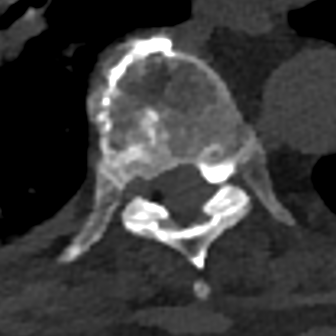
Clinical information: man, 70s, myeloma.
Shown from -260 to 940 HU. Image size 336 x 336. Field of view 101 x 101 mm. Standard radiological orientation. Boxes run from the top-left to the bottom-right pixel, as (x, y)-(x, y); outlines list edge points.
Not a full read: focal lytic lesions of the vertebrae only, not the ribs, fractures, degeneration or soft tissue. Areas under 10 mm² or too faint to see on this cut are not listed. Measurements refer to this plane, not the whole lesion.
Spine CT, axial close-up, 40 keV virtual monoenergetic image; low-dose, no contrast.
Region: thoracic spine.
Spine lesions on this image:
14 by 10 mm focal lytic lesion, at (126, 64)-(170, 104).
Summary: one focal lytic lesion.